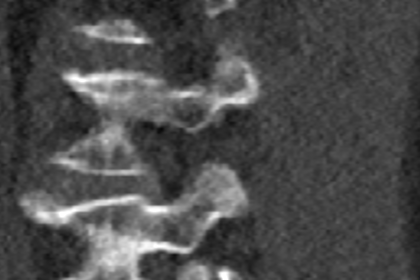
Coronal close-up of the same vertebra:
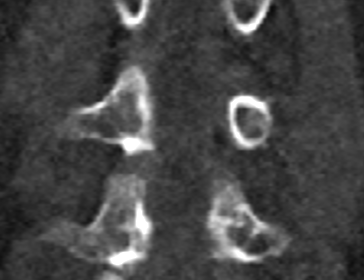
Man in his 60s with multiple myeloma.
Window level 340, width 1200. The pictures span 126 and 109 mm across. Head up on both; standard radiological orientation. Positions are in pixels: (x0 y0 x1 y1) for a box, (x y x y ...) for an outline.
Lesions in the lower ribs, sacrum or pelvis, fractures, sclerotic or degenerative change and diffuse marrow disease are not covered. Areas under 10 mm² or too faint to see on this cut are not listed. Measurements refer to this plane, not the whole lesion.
Two enlarged CT reformats of a vertebra, sagittal then coronal, conventional reconstruction; low-dose technique without contrast.
The pictures show the lumbar spine.
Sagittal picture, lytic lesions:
0.7 x 0.4 cm focal osteolytic lesion, at (181 110 202 124).
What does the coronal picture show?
Partly shown focal osteolytic lesion, at (233 0 252 17).
0.6 x 0.3 cm focal osteolytic lesion, at (97 122 112 135).
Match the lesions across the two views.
Sagittal (181 110 202 124) matches coronal (97 122 112 135); AP 6 mm, transverse 5 mm, craniocaudal 4 mm.